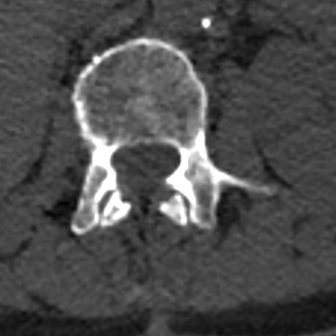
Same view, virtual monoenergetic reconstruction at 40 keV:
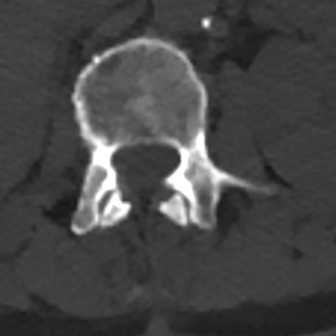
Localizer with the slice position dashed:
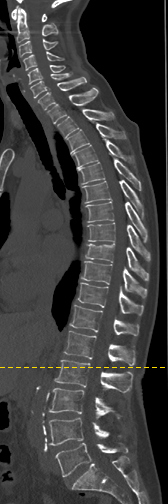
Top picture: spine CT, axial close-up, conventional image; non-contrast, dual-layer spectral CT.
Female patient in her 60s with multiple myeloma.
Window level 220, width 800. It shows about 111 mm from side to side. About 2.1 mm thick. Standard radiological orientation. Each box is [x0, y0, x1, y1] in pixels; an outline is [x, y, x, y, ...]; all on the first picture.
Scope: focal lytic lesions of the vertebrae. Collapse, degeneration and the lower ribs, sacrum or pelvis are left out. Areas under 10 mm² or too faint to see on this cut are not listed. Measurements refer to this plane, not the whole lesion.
Levels in the slice: L1 and L2.
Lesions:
[{"label": "lytic lesion", "size": "8 by 5 mm", "location": "[98, 54, 121, 73]"}]